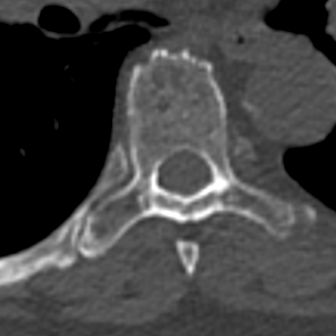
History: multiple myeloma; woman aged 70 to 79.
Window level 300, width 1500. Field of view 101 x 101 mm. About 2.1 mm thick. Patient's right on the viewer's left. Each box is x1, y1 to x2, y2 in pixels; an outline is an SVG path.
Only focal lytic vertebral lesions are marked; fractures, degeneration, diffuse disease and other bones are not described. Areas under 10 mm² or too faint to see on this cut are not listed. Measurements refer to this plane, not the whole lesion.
Spine CT, axial close-up, conventional reconstruction; non-contrast, dual-layer spectral CT.
The slice lies in the thoracic spine.
The vertebra's cross-section is at x1=79 y1=50 x2=293 y2=256.
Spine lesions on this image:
| Label | Size on this cut | Position |
|---|---|---|
| focal osteolytic lesion | 11 mm | x1=152 y1=64 x2=185 y2=91 |